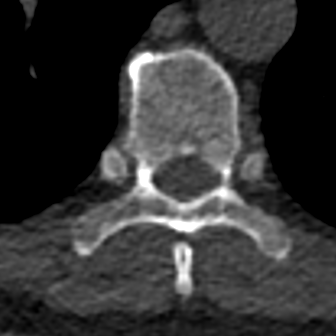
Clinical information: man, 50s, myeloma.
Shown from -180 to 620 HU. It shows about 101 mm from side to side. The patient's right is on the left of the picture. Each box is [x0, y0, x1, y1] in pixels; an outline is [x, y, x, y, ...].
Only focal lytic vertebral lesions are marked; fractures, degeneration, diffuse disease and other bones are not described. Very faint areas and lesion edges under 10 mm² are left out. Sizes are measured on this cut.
Axial CT slice, enlarged on the vertebra, standard (polyenergetic) image; unenhanced low-dose dual-energy scan.
Thoracic spine.
Recorded lesions:
No lytic lesion is recorded on this cut.